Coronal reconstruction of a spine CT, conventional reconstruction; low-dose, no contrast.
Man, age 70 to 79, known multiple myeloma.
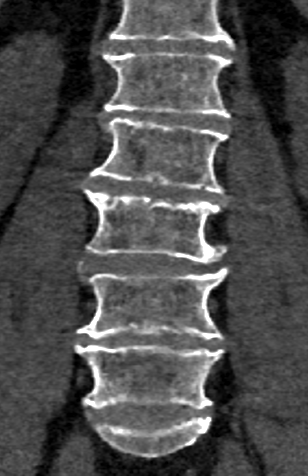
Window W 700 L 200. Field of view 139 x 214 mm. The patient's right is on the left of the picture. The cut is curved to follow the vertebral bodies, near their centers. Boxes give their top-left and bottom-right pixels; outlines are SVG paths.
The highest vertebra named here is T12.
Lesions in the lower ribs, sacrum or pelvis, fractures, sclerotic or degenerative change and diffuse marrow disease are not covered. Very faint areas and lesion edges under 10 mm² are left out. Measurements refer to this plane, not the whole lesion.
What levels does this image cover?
The image shows T12 to L5.
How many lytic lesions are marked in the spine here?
Two lytic lesions.
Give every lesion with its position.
14 by 8 mm lytic lesion, outline M129 141L135 143L137 148L144 150L145 156L141 164V170H134L137 161L131 156V153L127 151V144Z.
9 by 6 mm lytic lesion, at x1=107 y1=214 x2=127 y2=227.